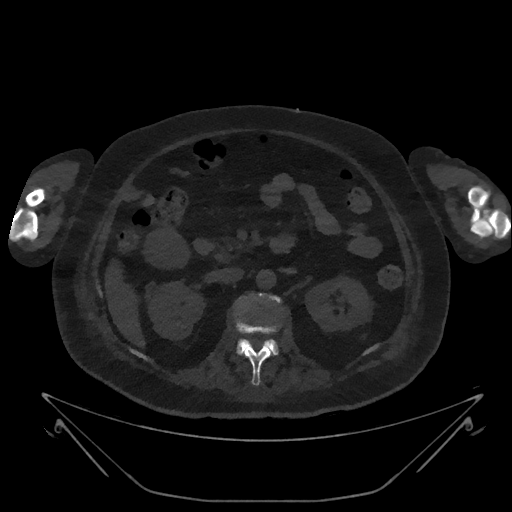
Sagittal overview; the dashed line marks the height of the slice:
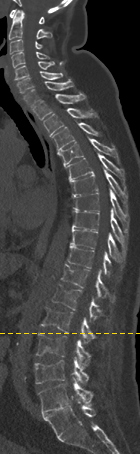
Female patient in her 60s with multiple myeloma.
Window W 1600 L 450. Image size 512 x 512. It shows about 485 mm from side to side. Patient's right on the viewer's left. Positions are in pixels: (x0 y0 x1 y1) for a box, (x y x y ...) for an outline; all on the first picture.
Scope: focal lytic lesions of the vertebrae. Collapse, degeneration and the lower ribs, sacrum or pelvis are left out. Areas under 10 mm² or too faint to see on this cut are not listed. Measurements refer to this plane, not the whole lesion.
First image: CT, axial slice, full field of view, 40 keV virtual monoenergetic image; non-contrast, dual-layer spectral CT.
The slice cuts parts of L1 and L2.
Recorded lesions:
No lytic lesion was outlined on this cut.